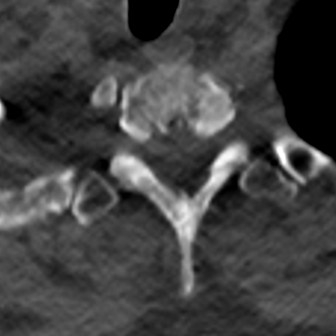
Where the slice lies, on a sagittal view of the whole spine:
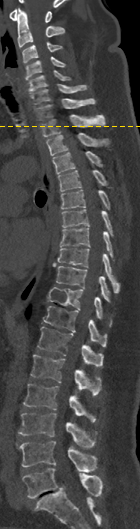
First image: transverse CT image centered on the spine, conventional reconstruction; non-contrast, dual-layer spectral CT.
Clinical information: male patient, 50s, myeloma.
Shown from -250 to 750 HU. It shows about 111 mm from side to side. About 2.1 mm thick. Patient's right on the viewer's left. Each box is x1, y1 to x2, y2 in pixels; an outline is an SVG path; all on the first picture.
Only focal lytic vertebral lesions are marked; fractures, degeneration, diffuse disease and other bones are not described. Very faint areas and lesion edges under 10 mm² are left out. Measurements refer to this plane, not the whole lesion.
The slice cuts parts of T1 and T2.
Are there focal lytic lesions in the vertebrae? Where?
Lytic lesion, 8 x 6 mm, at x1=128 y1=97 x2=145 y2=119. Lytic lesion, 5 x 3 mm, at x1=189 y1=101 x2=198 y2=117.
In all, two lytic lesions on this image. The largest measures 8 x 6 mm.